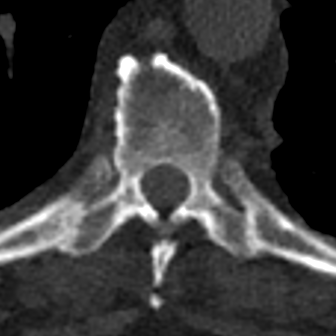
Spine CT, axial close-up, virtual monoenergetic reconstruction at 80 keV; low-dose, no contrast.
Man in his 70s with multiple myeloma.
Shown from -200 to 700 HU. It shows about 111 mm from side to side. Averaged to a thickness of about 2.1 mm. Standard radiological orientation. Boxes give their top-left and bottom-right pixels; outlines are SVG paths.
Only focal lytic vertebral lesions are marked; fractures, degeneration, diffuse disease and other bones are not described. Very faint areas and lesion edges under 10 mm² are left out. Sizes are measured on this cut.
The slice lies in the thoracic spine.
Vertebra: x1=61 y1=53 x2=261 y2=257.
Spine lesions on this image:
- Lytic lesion, 15 x 8 mm, at x1=135 y1=69 x2=178 y2=97.